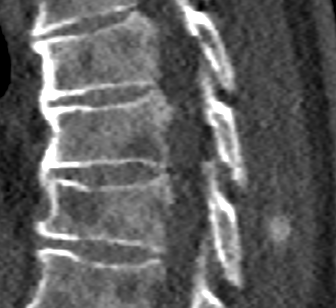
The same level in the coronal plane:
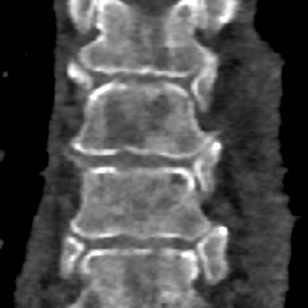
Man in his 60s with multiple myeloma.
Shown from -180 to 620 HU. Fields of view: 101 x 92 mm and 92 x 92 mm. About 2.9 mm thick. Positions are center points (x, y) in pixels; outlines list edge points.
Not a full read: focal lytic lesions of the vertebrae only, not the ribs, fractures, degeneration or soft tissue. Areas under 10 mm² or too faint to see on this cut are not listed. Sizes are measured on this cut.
Sagittal and coronal CT close-ups of one vertebra, standard (polyenergetic) image; non-contrast, dual-layer spectral CT.
The pictures show the thoracic spine.
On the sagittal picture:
| Finding | Size | Location |
|---|---|---|
| focal lytic lesion | partly shown | center (58, 7) |
| focal lytic lesion | 6 x 4 mm | center (85, 59) |
| focal lytic lesion | 9 x 6 mm | center (126, 41) |
| focal lytic lesion | 13 x 8 mm | center (141, 146) |
| focal lytic lesion | 14 x 11 mm | center (80, 207) |
| focal lytic lesion | partly shown | center (60, 298) |
| focal lytic lesion | 9 x 6 mm | center (126, 288) |
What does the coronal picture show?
| Finding | Size | Location |
|---|---|---|
| focal lytic lesion | 16 x 11 mm | center (125, 124) |
| focal lytic lesion | 11 x 7 mm | center (158, 112) |
| focal lytic lesion | partly shown | center (93, 301) |
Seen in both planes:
The lesion at center (141, 146) (sagittal) is the one at center (125, 124) (coronal): 12 mm front to back, 12 mm side to side, 14 mm tall.